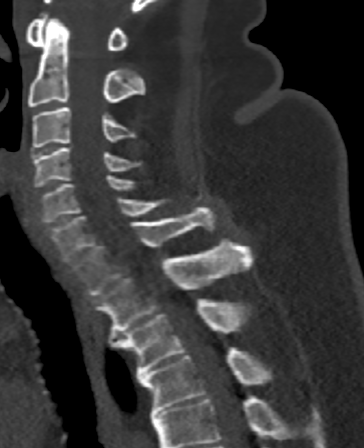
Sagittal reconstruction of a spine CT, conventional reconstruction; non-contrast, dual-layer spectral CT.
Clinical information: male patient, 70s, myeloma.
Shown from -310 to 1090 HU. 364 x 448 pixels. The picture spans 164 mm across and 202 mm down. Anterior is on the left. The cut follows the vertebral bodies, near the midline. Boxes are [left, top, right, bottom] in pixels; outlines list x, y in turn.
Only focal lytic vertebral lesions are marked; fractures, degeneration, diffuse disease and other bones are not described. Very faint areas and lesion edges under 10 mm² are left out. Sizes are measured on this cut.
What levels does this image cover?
Vertebrae in view: C1 to T4.
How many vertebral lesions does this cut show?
No lytic lesion was outlined on this cut.